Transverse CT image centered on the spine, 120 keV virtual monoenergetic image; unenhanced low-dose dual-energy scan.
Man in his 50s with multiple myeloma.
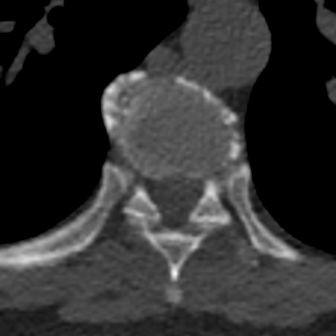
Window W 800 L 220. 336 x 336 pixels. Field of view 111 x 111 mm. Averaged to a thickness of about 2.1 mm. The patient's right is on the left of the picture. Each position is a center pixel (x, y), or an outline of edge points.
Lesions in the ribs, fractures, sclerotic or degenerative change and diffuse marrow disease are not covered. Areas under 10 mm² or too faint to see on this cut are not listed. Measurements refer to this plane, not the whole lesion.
The slice lies in the thoracic spine.
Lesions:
No lytic lesion is recorded on this cut.